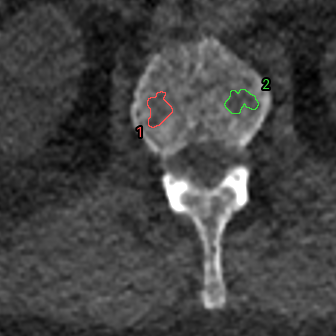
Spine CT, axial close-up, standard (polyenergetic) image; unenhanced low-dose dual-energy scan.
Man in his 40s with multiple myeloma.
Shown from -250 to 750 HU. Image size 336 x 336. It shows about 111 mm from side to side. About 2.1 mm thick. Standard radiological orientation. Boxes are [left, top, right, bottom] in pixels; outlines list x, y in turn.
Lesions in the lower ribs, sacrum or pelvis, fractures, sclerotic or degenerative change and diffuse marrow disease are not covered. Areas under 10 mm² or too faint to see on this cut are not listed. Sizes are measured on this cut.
Lumbar spine.
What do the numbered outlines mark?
1. Focal lytic lesion, 12 mm, outline [161, 92, 164, 93, 162, 99, 171, 111, 158, 124, 152, 126, 149, 124, 151, 108, 148, 101].
2. 11 mm focal lytic lesion, outline [241, 90, 253, 96, 257, 104, 252, 108, 244, 102, 238, 112, 232, 112, 225, 104, 232, 91, 238, 94].